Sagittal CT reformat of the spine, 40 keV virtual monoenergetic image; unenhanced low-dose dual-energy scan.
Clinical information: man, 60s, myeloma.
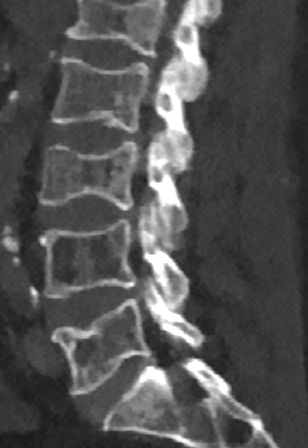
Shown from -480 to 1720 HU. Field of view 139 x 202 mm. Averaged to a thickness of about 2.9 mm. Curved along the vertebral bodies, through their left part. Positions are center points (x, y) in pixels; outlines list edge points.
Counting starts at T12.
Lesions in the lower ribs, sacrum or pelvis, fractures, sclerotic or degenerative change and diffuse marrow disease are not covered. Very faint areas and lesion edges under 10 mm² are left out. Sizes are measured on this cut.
The image shows T12 to L5.
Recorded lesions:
- Lytic lesion, 17 x 11 mm, at center (107, 20).
- Lytic lesion, 12 x 7 mm, at center (76, 102).
- Lytic lesion, 11 x 6 mm, seen as 2 separate areas, of which the first was measured, center (88, 173) and center (108, 168).
- Lytic lesion, 22 x 13 mm, seen as 2 separate areas, of which the first was measured, center (67, 260) and center (106, 256).
- Lytic lesion, 13 x 9 mm, at center (85, 352).